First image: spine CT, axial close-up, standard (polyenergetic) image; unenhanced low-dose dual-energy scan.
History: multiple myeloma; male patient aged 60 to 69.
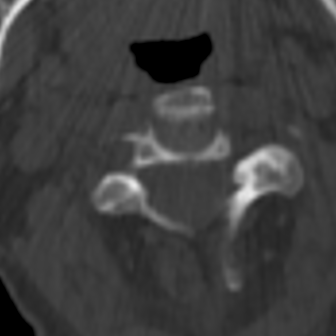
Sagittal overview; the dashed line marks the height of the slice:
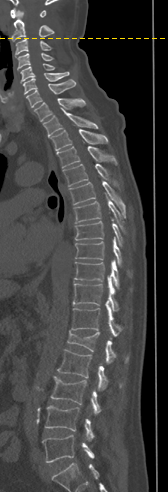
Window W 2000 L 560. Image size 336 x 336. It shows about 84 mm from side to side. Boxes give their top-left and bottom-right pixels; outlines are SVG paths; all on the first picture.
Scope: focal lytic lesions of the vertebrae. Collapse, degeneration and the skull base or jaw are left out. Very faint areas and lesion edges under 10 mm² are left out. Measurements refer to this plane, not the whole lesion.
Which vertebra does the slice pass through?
Levels in the slice: C2 and C3.
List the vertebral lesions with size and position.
No lytic lesion is recorded on this cut.